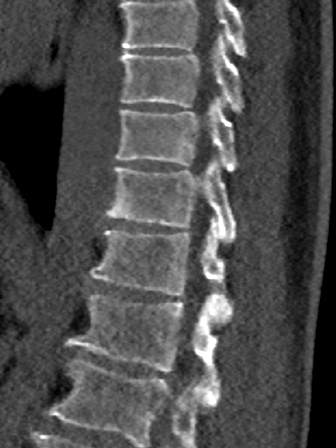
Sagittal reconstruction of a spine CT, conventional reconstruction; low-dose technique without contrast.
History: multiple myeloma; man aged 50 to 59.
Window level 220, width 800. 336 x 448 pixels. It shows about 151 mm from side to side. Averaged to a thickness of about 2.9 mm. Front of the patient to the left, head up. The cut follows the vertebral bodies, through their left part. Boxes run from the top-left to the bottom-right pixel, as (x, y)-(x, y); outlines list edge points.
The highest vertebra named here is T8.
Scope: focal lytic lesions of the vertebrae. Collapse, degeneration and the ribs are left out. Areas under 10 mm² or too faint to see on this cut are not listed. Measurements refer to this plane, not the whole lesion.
The image shows T8 to L3.
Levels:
T8: (119, 0)-(245, 54)
T9: (121, 43)-(242, 112)
T10: (117, 100)-(237, 171)
T11: (108, 161)-(235, 241)
T12: (91, 219)-(231, 322)
L1: (67, 295)-(220, 405)
L2: (48, 359)-(200, 447)
L3: (32, 433)-(86, 447)
Recorded lesions:
No focal lytic lesion is marked on this image.